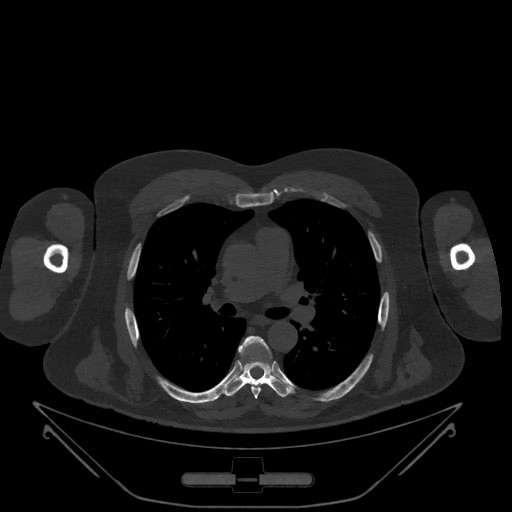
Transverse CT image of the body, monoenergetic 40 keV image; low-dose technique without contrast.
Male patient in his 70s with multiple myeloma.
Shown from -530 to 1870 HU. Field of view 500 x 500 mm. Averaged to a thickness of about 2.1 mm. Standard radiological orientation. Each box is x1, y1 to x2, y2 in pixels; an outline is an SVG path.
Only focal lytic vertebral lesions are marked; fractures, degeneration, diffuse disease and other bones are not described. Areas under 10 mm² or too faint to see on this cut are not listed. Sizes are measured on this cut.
Region: thoracic spine.
Vertebra: x1=225 y1=362 x2=288 y2=396.
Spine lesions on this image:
No lytic lesion is recorded on this cut.